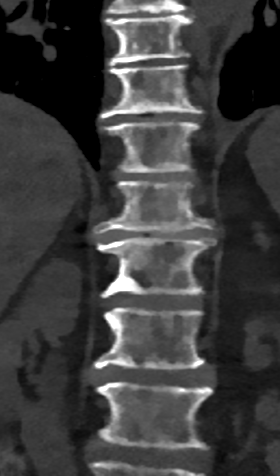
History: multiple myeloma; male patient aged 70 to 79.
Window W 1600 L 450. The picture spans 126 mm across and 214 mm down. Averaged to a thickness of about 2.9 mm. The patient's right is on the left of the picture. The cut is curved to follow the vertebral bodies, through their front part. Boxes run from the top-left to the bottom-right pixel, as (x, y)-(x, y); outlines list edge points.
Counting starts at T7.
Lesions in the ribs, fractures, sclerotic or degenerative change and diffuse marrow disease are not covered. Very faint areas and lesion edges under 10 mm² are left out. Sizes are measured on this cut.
Coronal reconstruction of a spine CT, 40 keV virtual monoenergetic image; unenhanced low-dose dual-energy scan.
Levels shown: T7 to L3.
Recorded lesions:
| Finding | Size | Location |
|---|---|---|
| lytic lesion | 1.7 x 1.3 cm | (139, 25)-(168, 53) |
| lytic lesion | 0.9 x 0.7 cm | (130, 71)-(145, 89) |
| lytic lesion | 1.4 x 0.8 cm | (145, 128)-(166, 153) |
| lytic lesion | 0.7 x 0.5 cm | (143, 193)-(156, 203) |
| lytic lesion | 1.6 x 1.2 cm | seen as 2 separate areas, of which the first was measured, (152, 242)-(183, 271) and (130, 269)-(151, 287) |
| lytic lesion | 2.1 x 1.3 cm | seen as 2 separate areas, of which the first was measured, outline (155, 327) (162, 327) (162, 332) (168, 337) (178, 336) (179, 340) (174, 345) (175, 349) (178, 351) (188, 348) (189, 357) (187, 357) (185, 361) (183, 357) (178, 357) (171, 363) (167, 357) (159, 357) (153, 352) (154, 336) (152, 332) and (174, 316)-(183, 334) |
| lytic lesion | 0.6 x 0.3 cm | (127, 431)-(140, 438) |